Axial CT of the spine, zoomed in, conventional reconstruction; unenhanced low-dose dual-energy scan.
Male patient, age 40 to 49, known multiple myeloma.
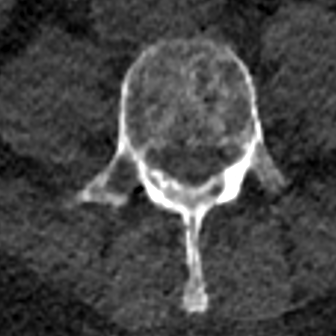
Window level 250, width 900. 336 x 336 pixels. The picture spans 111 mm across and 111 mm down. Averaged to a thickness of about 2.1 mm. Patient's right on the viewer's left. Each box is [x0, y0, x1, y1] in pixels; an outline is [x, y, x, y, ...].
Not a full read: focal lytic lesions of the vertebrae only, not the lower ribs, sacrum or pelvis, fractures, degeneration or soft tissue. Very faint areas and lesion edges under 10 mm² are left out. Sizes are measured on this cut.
The slice lies in the lumbar spine.
Vertebra: [74, 39, 283, 310].
Findings:
Osteolytic lesion, 10 mm, outline [122, 161, 129, 164, 129, 179, 125, 192, 120, 192, 110, 185, 116, 167]. Osteolytic lesion, 9 mm, seen as 2 separate areas, of which the first was measured, [197, 63, 209, 88] and [204, 95, 215, 112]. Osteolytic lesion, 14 mm, seen as 2 separate areas, of which the first was measured, outline [239, 98, 243, 98, 248, 103, 250, 114, 239, 132, 226, 135, 225, 121, 228, 112] and outline [220, 63, 232, 63, 242, 78, 229, 85, 222, 78].
Summary: three osteolytic lesions. The largest measures 14 mm.